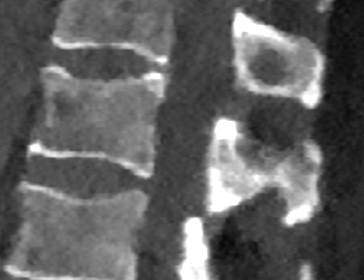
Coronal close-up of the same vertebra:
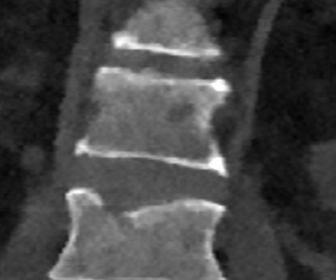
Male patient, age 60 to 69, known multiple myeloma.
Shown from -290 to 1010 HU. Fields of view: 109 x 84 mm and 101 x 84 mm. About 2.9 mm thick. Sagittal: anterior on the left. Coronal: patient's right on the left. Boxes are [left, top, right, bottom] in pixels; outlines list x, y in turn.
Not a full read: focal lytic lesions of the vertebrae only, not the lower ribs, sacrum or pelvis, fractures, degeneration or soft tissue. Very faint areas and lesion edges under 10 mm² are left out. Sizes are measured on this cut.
Spine CT, one level in sagittal and coronal reformats, monoenergetic 40 keV image; low-dose, no contrast.
The pictures show the thoracic and lumbar spine.
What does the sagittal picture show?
Focal osteolytic lesion, 0.8 x 0.6 cm, at [53, 95, 75, 118].
Focal osteolytic lesion, 0.6 x 0.4 cm, at [27, 251, 39, 270].
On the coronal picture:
- Focal osteolytic lesion, 0.9 x 0.4 cm, at [167, 102, 192, 122].
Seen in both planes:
Sagittal [53, 95, 75, 118] matches coronal [167, 102, 192, 122]; AP 7 mm, transverse 8 mm, craniocaudal 7 mm.